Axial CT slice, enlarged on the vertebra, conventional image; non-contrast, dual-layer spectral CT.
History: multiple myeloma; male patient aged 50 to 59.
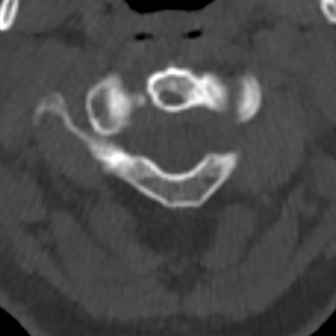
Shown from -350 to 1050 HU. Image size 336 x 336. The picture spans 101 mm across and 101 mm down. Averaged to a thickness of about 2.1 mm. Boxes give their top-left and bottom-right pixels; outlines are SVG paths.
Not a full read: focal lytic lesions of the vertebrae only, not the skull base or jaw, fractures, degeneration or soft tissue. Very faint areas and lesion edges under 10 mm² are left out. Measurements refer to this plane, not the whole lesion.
The slice cuts parts of C1 and C2.
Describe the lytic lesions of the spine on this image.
Osteolytic lesion, 6 by 3 mm, at x1=162 y1=92 x2=181 y2=103.
Summary: one osteolytic lesion.